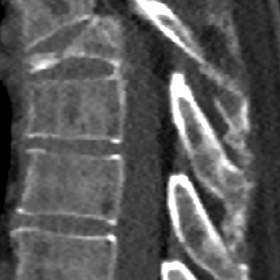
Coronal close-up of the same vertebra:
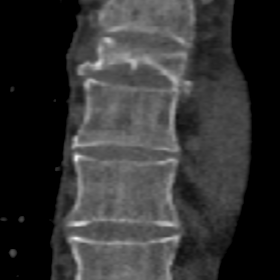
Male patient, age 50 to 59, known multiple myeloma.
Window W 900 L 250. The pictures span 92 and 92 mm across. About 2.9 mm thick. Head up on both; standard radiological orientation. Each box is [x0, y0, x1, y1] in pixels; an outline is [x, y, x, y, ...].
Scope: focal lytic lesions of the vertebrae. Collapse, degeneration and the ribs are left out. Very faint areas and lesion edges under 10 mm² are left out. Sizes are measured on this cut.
Spine CT, one level in sagittal and coronal reformats, conventional image; non-contrast, dual-layer spectral CT.
Thoracic spine.
Centered on T7. Neighbors in view: T5, T6, T8 and T9.
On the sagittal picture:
| Label | Size on this cut | Position |
|---|---|---|
| focal lytic lesion | partly shown | [46, 0, 68, 15] |
| focal lytic lesion | 0.6 x 0.3 cm | [88, 44, 104, 53] |
| focal lytic lesion | 1.0 x 0.6 cm, attenuation near 90 HU | [62, 92, 80, 122] |
| focal lytic lesion | 0.5 x 0.4 cm | [102, 199, 113, 213] |
| focal lytic lesion | 0.6 x 0.4 cm | [34, 242, 48, 255] |
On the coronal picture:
| Label | Size on this cut | Position |
|---|---|---|
| focal lytic lesion | 0.5 x 0.4 cm | [87, 118, 99, 129] |
| focal lytic lesion | 1.2 x 0.6 cm, attenuation near 90 HU | [115, 94, 138, 129] |
| focal lytic lesion | 0.6 x 0.3 cm | [158, 109, 168, 125] |
| focal lytic lesion | 0.4 x 0.3 cm | [104, 205, 112, 217] |
| focal lytic lesion | 0.4 x 0.3 cm | [102, 263, 112, 274] |
| focal lytic lesion | 0.9 x 0.5 cm | [149, 243, 163, 269] |
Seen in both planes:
Sagittal [62, 92, 80, 122] matches coronal [115, 94, 138, 129]; AP 6 mm, transverse 8 mm, craniocaudal 12 mm.